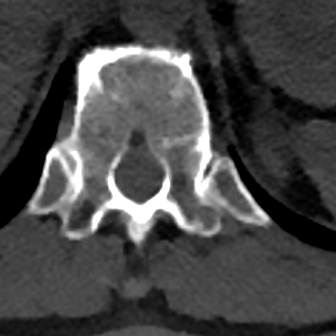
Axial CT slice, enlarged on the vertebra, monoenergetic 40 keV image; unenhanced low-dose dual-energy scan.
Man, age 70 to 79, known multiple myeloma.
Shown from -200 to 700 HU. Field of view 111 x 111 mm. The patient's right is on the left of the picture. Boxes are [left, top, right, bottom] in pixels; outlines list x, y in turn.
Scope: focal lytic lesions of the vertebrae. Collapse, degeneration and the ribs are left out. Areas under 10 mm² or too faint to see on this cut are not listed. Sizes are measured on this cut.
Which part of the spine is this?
Thoracic spine.
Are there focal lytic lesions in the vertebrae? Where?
10 x 4 mm lytic lesion, at [175, 173, 188, 201].